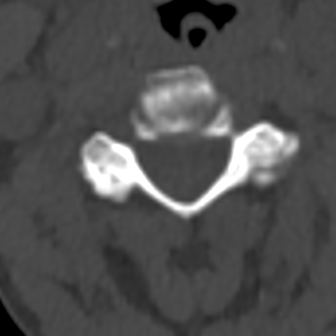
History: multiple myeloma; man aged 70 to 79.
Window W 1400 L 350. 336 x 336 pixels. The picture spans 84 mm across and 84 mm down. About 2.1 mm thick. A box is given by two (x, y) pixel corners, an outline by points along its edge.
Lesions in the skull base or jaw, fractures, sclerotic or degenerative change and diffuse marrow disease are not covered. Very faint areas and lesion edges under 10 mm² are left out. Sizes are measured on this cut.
Spine CT, axial close-up, conventional image; non-contrast, dual-layer spectral CT.
Cervical spine.
The slice cuts parts of C3 and C4.
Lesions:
No lytic lesion was outlined on this cut.